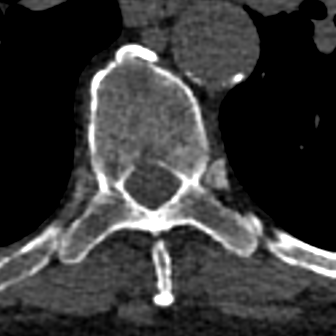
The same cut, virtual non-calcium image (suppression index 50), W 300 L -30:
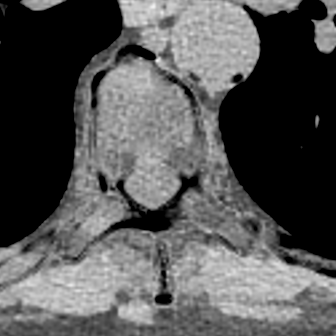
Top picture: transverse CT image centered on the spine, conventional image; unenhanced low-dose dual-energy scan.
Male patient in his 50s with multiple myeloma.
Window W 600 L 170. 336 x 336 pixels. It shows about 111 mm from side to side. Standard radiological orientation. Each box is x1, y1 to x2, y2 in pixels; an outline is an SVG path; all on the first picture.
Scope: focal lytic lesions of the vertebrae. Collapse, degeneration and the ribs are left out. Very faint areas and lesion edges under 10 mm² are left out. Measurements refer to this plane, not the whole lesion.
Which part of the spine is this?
The slice lies in the thoracic spine.
The slice cuts parts of T8 and T9.
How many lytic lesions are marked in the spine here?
One focal osteolytic lesion.
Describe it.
Focal osteolytic lesion, 16 x 10 mm, at x1=107 y1=66 x2=152 y2=95.